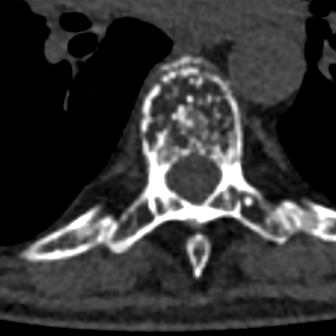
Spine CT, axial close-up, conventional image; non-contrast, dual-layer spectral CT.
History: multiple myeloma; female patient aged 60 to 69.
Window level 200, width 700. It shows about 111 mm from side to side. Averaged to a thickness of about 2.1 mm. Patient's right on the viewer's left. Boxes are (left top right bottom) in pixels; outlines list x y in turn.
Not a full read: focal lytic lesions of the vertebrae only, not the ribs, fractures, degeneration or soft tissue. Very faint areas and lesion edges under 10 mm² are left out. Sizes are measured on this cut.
The slice lies in the thoracic spine.
Vertebra: (107 62 292 252).
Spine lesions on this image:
30 x 18 mm osteolytic lesion, seen as 2 separate areas, of which the first was measured, outline (174 78 184 78 197 87 211 81 221 87 222 93 220 95 208 93 204 97 197 98 189 95 186 103 179 104 169 114 169 118 186 138 185 145 179 145 168 128 156 131 153 142 150 142 146 138 146 132 152 123 160 121 158 116 152 115 152 100 160 94 161 85 170 84) and outline (221 99 225 100 231 108 230 115 223 123 231 126 228 132 228 146 225 150 220 147 219 132 209 128 210 120 196 108 197 105 208 105).
Summary: one osteolytic lesion.